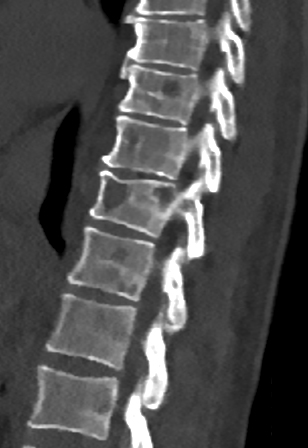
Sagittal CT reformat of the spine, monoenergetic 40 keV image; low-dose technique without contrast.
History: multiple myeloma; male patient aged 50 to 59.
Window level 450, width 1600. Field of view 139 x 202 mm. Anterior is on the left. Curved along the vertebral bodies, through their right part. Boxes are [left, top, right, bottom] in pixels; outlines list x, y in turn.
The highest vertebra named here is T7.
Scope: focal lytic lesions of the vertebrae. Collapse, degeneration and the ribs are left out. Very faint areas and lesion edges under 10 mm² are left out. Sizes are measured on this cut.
Levels shown: T7 to L2.
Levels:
T7: [135, 0, 249, 29]; T8: [127, 14, 243, 84]; T9: [119, 65, 235, 139]; T10: [102, 116, 221, 192]; T11: [89, 171, 203, 258]; T12: [68, 228, 187, 331]; L1: [46, 294, 166, 408]; L2: [28, 366, 152, 447]
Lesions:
[{"label": "focal osteolytic lesion", "size": "0.8 x 0.7 cm", "location": "[162, 81, 178, 97]"},
{"label": "focal osteolytic lesion", "size": "1.1 x 0.4 cm", "location": "[128, 129, 137, 152]"},
{"label": "focal osteolytic lesion", "size": "1.5 x 1.1 cm", "location": "[103, 179, 127, 211]"},
{"label": "focal osteolytic lesion", "size": "0.7 x 0.5 cm", "location": "[112, 247, 126, 259]"},
{"label": "focal osteolytic lesion", "size": "0.9 x 0.5 cm", "location": "[117, 284, 136, 295]"}]